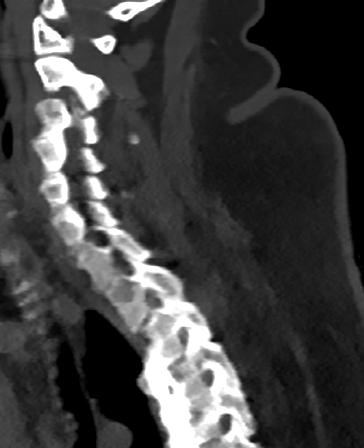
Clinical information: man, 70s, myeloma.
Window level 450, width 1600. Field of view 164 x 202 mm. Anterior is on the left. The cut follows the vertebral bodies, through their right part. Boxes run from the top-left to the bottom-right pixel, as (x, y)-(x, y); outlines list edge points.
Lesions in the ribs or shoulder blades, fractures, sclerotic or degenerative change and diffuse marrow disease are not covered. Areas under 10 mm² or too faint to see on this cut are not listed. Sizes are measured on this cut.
Sagittal CT reformat of the spine, monoenergetic 40 keV image; low-dose, no contrast.
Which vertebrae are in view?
Levels shown: C1 to T5.
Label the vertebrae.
C1: (33, 16)-(114, 55)
C2: (35, 58)-(103, 110)
C3: (36, 98)-(138, 142)
C4: (35, 137)-(101, 174)
C5: (39, 174)-(107, 210)
C6: (52, 202)-(116, 253)
C7: (77, 228)-(150, 290)
T1: (106, 258)-(181, 330)
T2: (143, 295)-(210, 383)
T3: (146, 330)-(239, 412)
T4: (163, 372)-(253, 447)
T5: (213, 420)-(259, 447)
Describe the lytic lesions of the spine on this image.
No lytic lesion was outlined on this cut.